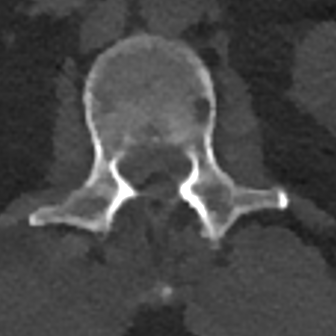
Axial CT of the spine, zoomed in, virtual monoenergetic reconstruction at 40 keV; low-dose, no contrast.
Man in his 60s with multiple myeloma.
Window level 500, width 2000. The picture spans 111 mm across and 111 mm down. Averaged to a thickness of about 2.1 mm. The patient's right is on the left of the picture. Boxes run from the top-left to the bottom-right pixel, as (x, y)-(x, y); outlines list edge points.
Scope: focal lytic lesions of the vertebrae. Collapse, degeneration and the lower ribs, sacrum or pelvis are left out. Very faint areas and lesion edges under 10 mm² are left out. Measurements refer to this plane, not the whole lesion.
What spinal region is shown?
Region: lumbar spine.
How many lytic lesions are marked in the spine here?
One lytic lesion.
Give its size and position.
- 8 mm lytic lesion, at (194, 98)-(209, 123).